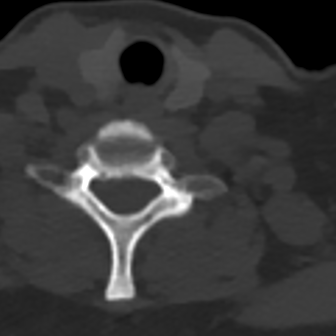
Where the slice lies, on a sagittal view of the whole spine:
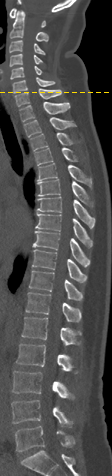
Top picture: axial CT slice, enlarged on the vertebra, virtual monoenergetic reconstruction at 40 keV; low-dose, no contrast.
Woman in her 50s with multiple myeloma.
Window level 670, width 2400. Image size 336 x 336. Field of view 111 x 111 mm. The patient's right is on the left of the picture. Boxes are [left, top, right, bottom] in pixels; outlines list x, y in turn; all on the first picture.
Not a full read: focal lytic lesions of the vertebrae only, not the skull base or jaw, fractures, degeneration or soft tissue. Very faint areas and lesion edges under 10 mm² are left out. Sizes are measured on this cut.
The slice cuts parts of C6 and C7.
C7 lies at [27, 145, 224, 300].
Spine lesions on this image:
No lytic lesion was outlined on this cut.